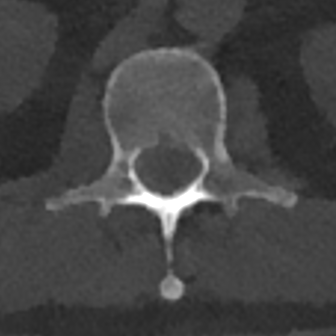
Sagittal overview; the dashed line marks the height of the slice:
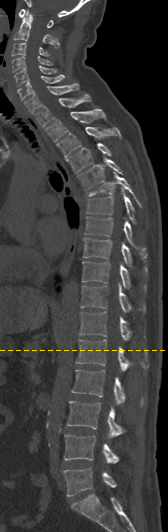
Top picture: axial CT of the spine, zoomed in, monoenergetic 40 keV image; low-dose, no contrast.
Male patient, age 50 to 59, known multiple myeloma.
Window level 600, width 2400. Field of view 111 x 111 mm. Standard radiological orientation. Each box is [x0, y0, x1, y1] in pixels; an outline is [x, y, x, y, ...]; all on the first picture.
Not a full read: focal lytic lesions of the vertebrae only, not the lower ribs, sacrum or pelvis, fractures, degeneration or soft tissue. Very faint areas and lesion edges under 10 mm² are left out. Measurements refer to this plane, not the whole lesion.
Level: L1.
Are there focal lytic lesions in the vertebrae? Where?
No focal lytic lesion is marked on this image.